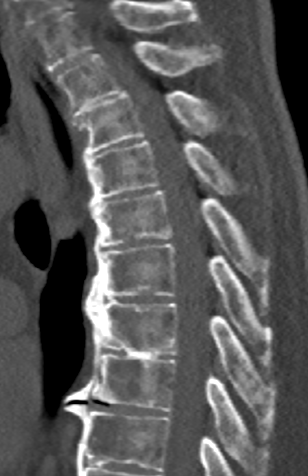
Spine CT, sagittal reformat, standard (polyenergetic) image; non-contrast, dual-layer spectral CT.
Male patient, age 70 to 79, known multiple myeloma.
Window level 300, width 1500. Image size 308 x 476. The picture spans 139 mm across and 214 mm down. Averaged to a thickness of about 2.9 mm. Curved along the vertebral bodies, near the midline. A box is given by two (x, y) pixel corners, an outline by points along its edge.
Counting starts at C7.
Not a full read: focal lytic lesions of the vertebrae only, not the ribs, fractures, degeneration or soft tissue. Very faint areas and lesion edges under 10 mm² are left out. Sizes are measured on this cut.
Vertebrae in view: C7 to T10.
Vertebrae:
C7: (15, 0)-(68, 24); T1: (36, 0)-(198, 70); T2: (58, 42)-(217, 117); T3: (75, 91)-(213, 158); T4: (86, 141)-(234, 202); T5: (90, 191)-(269, 312); T6: (86, 245)-(271, 366); T7: (86, 300)-(276, 436); T8: (69, 350)-(252, 464); T9: (67, 405)-(232, 475); T10: (77, 462)-(135, 475)
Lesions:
Osteolytic lesion, partly visible, at (23, 0)-(48, 13). 0.9 x 0.5 cm osteolytic lesion, at (47, 23)-(58, 40). 0.6 x 0.4 cm osteolytic lesion, at (55, 45)-(65, 56). Osteolytic lesion, 0.8 x 0.5 cm, at (75, 87)-(91, 98). 0.5 x 0.4 cm osteolytic lesion, at (101, 82)-(111, 90). Osteolytic lesion, 0.6 x 0.4 cm, at (97, 132)-(107, 142). Osteolytic lesion, 0.6 x 0.5 cm, at (121, 111)-(132, 121). 1.4 x 0.8 cm osteolytic lesion, outline (108, 154) (115, 156) (115, 174) (117, 176) (117, 181) (114, 184) (110, 181) (103, 170) (103, 166) (99, 162). Osteolytic lesion, 0.6 x 0.4 cm, at (138, 174)-(148, 182). Osteolytic lesion, 0.8 x 0.5 cm, at (154, 217)-(169, 230). 1.6 x 0.8 cm osteolytic lesion, outline (119, 255) (121, 255) (128, 264) (128, 268) (124, 274) (128, 276) (127, 280) (130, 282) (126, 288) (120, 291) (115, 289) (116, 280) (112, 274) (112, 269) (116, 266) (116, 257). 0.6 x 0.3 cm osteolytic lesion, at (160, 250)-(167, 260). 0.7 x 0.4 cm osteolytic lesion, at (160, 276)-(169, 290). 0.8 x 0.4 cm osteolytic lesion, at (127, 332)-(139, 346). 0.7 x 0.4 cm osteolytic lesion, at (164, 313)-(172, 326). Osteolytic lesion, 1.9 x 1.3 cm, outline (131, 360) (136, 360) (139, 363) (139, 377) (133, 380) (139, 386) (139, 391) (136, 396) (131, 396) (127, 389) (127, 384) (131, 376) (123, 375) (119, 377) (113, 374) (110, 369) (110, 365) (114, 362) (126, 362). Osteolytic lesion, 1.1 x 0.7 cm, at (157, 368)-(171, 391). Osteolytic lesion, 1.7 x 1.2 cm, outline (97, 417) (102, 417) (106, 420) (114, 420) (117, 423) (119, 432) (117, 441) (107, 453) (94, 452) (90, 446) (97, 440) (95, 436) (92, 436) (94, 422).
In all, 18 osteolytic lesions on this image.